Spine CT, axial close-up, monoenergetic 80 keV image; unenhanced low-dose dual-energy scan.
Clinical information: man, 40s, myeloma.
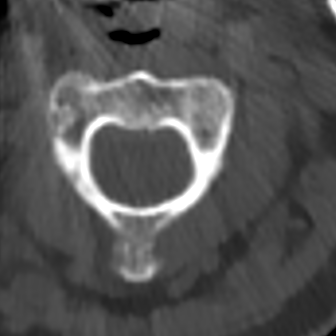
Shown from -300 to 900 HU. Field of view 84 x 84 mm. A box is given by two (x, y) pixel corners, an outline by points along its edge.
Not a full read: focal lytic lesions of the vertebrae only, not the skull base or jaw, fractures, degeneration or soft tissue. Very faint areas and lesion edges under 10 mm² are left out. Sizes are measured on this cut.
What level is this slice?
The slice passes through C2.
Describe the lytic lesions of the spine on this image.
- 10 x 5 mm focal lytic lesion, at (140, 83)-(174, 105).